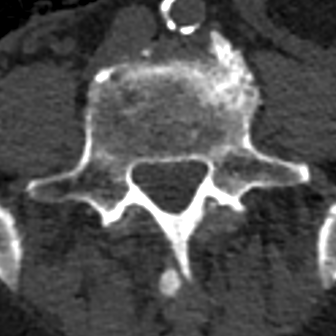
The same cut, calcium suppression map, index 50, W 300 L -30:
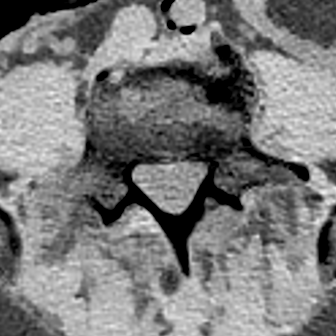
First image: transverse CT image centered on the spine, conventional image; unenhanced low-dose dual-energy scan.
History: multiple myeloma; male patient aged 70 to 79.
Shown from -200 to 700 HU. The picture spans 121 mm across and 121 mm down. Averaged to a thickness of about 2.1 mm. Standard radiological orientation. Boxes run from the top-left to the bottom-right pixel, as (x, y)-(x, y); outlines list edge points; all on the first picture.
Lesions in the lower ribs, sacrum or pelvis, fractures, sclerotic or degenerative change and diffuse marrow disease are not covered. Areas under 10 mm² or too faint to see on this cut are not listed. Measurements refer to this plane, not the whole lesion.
Lumbar spine.
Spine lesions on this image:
8 mm focal lytic lesion, at (121, 89)-(142, 104).
Summary: one focal lytic lesion.